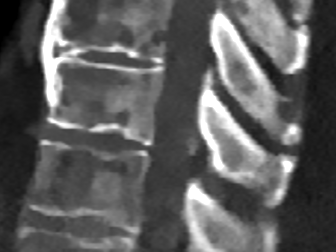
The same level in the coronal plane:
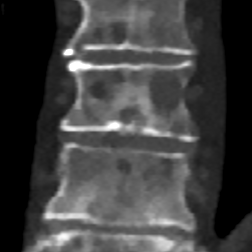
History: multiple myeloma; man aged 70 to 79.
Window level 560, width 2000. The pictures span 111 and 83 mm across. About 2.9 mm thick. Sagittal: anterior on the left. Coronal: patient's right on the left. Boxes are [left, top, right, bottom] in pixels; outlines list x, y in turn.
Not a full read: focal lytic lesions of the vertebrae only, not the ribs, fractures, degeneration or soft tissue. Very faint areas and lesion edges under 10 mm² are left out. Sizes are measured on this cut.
Sagittal and coronal CT close-ups of one vertebra, 40 keV virtual monoenergetic image; non-contrast, dual-layer spectral CT.
The pictures show the thoracic spine.
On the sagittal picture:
Osteolytic lesion, partly shown, at [65, 0, 98, 38]. 6 mm osteolytic lesion, at [119, 28, 132, 44]. Osteolytic lesion, 5 mm, at [115, 111, 129, 126]. Osteolytic lesion, 9 mm, at [56, 152, 71, 177]. Osteolytic lesion, 8 mm, at [104, 160, 126, 174].
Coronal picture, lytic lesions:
7 mm osteolytic lesion, in 2 parts (size of the first), [111, 22, 125, 43] and [93, 28, 103, 38]. 8 mm osteolytic lesion, at [90, 81, 110, 101]. 6 mm osteolytic lesion, at [120, 108, 136, 123]. Osteolytic lesion, 14 mm, at [149, 71, 184, 112]. Osteolytic lesion, 6 mm, at [117, 159, 131, 174].
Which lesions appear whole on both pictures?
The lesion at [115, 111, 129, 126] (sagittal) is the one at [120, 108, 136, 123] (coronal): 5 mm front to back, 5 mm side to side, 5 mm tall.
Sagittal [104, 160, 126, 174] matches coronal [117, 159, 131, 174]; AP 7 mm, transverse 5 mm, craniocaudal 5 mm.